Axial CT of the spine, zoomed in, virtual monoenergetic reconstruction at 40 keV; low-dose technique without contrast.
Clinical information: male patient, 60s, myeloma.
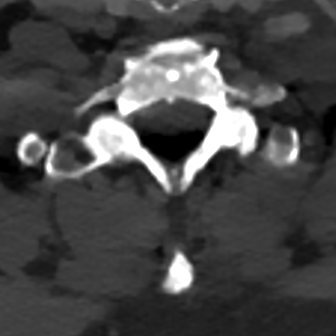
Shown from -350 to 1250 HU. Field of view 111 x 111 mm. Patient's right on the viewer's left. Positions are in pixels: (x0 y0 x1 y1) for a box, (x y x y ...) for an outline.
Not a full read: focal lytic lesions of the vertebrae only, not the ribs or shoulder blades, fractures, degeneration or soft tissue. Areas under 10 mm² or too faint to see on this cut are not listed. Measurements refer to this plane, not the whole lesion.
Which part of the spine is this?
Region: cervical and thoracic spine.
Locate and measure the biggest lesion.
No focal lytic lesion is marked on this image.